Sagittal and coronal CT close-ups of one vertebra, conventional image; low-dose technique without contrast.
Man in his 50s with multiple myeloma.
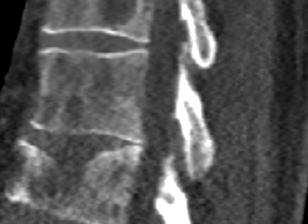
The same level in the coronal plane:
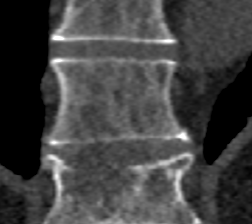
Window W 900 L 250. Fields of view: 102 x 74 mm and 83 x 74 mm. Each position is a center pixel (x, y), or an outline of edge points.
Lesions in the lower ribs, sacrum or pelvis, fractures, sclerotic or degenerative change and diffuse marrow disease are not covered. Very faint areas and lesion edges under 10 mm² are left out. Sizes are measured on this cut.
The pictures show the thoracic and lumbar spine.
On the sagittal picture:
Focal osteolytic lesion, partly visible, at center (118, 13).
Focal osteolytic lesion, 8 x 5 mm, at center (74, 108).
Focal osteolytic lesion, 20 x 10 mm, at center (57, 180).
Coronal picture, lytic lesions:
Focal osteolytic lesion, partly visible, at center (111, 16).
Focal osteolytic lesion, partly visible, at center (142, 18).
Focal osteolytic lesion, 10 x 6 mm, at center (90, 118).
Focal osteolytic lesion, 8 x 3 mm, seen as 2 separate areas, of which the first was measured, center (136, 120) and center (154, 108).
Focal osteolytic lesion, 6 x 3 mm, at center (161, 73).
Focal osteolytic lesion, 24 x 17 mm, seen as 2 separate areas, of which the first was measured, outline (112, 169) (135, 175) (135, 178) (132, 184) (123, 185) (119, 193) (113, 196) (113, 211) (105, 209) (108, 217) (104, 219) (100, 217) (100, 209) (103, 205) (101, 196) (89, 201) (86, 195) (67, 193) (69, 184) (64, 182) (65, 173) (108, 172) and center (155, 185).
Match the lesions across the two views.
The lesion at center (74, 108) (sagittal) is the one at center (90, 118) (coronal): 5 mm front to back, 6 mm side to side, 9 mm tall.